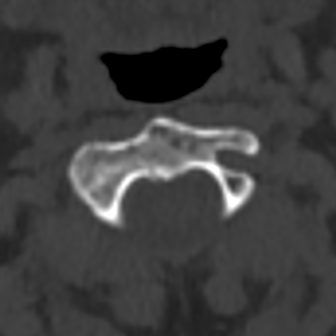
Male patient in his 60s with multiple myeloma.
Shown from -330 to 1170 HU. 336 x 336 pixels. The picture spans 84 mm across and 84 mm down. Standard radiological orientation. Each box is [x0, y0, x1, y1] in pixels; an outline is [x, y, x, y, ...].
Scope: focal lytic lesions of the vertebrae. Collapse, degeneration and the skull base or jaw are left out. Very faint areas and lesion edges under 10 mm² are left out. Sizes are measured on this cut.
Transverse CT image centered on the spine, conventional image; low-dose, no contrast.
The slice passes through C2.
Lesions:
No focal lytic lesion is marked on this image.